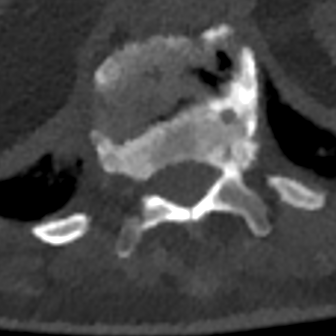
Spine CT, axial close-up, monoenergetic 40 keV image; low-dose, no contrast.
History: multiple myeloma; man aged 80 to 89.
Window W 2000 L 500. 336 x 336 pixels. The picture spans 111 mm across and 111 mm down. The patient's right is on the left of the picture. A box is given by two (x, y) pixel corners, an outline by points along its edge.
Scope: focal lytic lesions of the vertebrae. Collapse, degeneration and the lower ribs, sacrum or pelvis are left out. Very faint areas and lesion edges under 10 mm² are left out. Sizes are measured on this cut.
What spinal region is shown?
The slice lies in the thoracic and lumbar spine.
The vertebra's cross-section is at (98, 51)-(268, 254).
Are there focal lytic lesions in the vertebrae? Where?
- Osteolytic lesion, 4 x 4 mm, at (222, 110)-(233, 123).